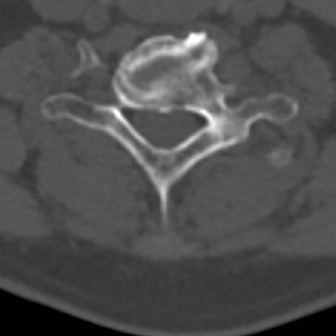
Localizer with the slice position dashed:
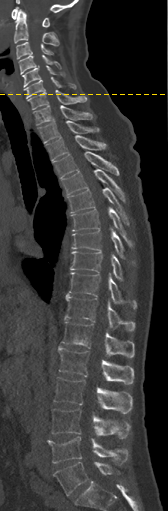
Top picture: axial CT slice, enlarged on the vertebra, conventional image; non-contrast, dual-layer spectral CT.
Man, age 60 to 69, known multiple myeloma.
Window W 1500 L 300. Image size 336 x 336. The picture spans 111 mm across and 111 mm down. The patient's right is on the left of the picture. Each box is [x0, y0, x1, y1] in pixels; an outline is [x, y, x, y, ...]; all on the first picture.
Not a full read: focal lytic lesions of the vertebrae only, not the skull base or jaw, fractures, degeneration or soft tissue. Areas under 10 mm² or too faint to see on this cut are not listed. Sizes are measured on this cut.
The slice cuts parts of C6 and C7.
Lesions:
- Osteolytic lesion, 7 x 4 mm, at [198, 73, 211, 92].